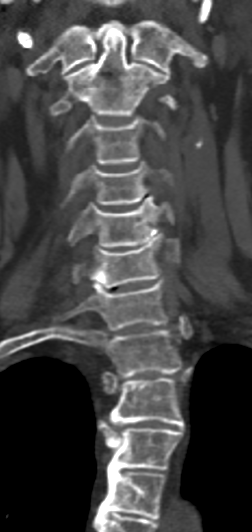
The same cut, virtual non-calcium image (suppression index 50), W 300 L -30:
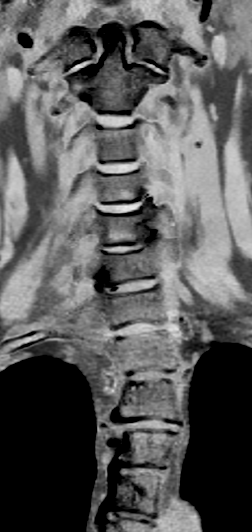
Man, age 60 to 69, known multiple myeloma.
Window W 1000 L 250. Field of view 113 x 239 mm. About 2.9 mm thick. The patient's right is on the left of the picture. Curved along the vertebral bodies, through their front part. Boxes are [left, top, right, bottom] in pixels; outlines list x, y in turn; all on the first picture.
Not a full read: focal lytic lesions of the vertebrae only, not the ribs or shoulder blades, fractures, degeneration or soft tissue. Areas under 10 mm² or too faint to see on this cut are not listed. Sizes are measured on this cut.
Top picture: coronal CT reformat of the spine, standard (polyenergetic) image; low-dose, no contrast.
Vertebrae in view: C1 to T5.
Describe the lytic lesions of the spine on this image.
[{"label": "osteolytic lesion", "size": "12 by 6 mm", "location": "[110, 226, 134, 239]"},
{"label": "osteolytic lesion", "size": "partly visible", "location": "[123, 522, 147, 531]"}]